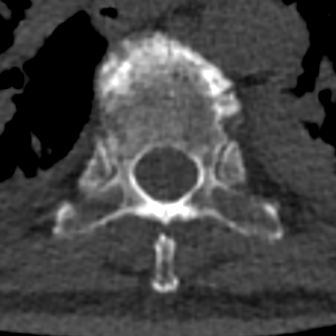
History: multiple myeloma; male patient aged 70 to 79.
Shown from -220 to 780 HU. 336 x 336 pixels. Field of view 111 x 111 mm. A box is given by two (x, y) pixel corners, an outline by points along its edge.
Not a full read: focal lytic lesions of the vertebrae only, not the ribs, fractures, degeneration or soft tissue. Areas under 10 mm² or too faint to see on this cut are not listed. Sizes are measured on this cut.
Spine CT, axial close-up, standard (polyenergetic) image; low-dose, no contrast.
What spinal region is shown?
Region: thoracic spine.
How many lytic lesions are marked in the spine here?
One osteolytic lesion.
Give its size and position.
- 0.6 x 0.4 cm osteolytic lesion, at (106, 115)-(117, 130).